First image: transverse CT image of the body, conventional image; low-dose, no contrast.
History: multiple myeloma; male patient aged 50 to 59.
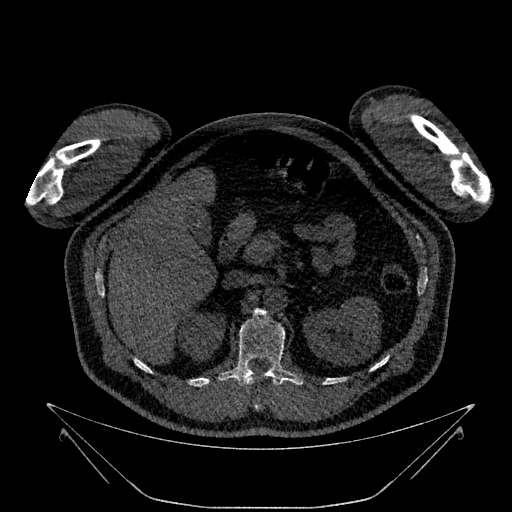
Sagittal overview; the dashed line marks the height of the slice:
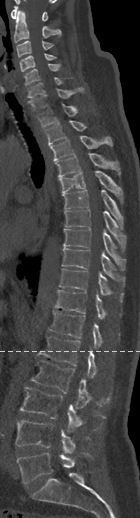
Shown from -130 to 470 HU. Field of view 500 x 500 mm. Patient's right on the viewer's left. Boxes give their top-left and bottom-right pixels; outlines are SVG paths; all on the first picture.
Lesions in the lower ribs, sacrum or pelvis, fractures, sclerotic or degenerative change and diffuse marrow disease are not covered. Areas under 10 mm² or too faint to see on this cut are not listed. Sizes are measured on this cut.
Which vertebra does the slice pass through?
Levels in the slice: T12 and L1.
Vertebra: x1=218 y1=308 x2=302 y2=406.
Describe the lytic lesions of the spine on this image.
No lytic lesion is recorded on this cut.